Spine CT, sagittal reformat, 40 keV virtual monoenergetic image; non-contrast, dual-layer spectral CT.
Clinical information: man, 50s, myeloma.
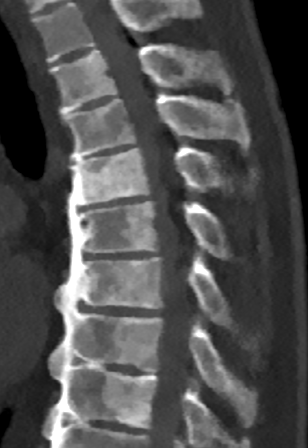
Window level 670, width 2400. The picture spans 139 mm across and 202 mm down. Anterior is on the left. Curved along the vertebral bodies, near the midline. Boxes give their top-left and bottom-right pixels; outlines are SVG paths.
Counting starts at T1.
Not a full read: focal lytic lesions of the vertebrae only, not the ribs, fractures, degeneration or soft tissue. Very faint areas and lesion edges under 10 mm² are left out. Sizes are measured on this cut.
Levels shown: T1 to T10.
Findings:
Focal lytic lesion, 6 x 4 mm, at x1=69 y1=87 x2=79 y2=99. 12 x 8 mm focal lytic lesion, at x1=85 y1=376 x2=105 y2=397.
Total: two focal lytic lesions. Largest: 12 x 8 mm.